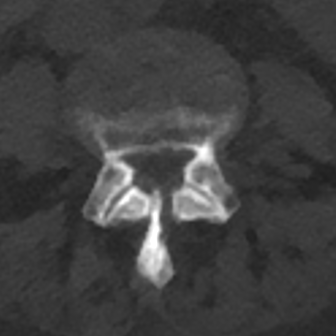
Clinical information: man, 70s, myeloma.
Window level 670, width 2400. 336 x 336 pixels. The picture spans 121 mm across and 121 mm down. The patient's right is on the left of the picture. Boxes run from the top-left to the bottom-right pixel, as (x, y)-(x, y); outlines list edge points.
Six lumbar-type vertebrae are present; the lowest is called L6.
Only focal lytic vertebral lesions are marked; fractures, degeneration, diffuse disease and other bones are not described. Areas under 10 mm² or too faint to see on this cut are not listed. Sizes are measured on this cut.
Axial CT of the spine, zoomed in, virtual monoenergetic reconstruction at 40 keV; unenhanced low-dose dual-energy scan.
Lumbar spine.
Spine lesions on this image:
5 by 4 mm focal lytic lesion, at (108, 132)-(119, 144). Focal lytic lesion, 15 by 5 mm, outline (165, 129) (182, 130) (182, 141) (174, 138) (162, 138) (151, 144) (143, 143) (145, 134) (152, 139).
Summary: two focal lytic lesions. Largest: 15 by 5 mm.